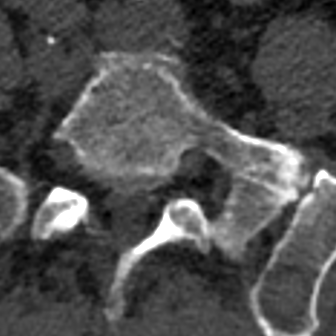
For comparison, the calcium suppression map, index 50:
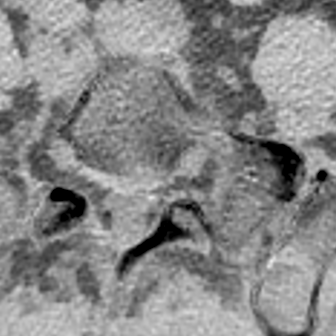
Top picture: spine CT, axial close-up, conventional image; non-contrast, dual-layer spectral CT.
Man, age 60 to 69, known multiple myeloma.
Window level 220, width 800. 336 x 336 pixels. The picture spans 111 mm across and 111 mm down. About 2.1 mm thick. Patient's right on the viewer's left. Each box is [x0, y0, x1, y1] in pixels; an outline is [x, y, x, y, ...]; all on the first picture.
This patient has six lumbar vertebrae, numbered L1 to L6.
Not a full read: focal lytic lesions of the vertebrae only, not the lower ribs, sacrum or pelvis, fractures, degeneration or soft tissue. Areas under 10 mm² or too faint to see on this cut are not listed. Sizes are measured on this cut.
The slice lies in the lumbar spine.
Vertebra: [54, 55, 301, 230].
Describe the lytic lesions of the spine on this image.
No lytic lesion is recorded on this cut.